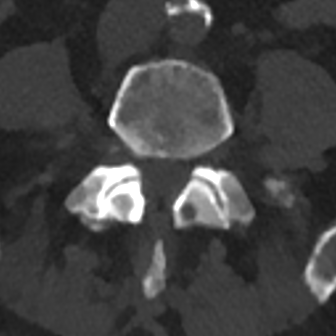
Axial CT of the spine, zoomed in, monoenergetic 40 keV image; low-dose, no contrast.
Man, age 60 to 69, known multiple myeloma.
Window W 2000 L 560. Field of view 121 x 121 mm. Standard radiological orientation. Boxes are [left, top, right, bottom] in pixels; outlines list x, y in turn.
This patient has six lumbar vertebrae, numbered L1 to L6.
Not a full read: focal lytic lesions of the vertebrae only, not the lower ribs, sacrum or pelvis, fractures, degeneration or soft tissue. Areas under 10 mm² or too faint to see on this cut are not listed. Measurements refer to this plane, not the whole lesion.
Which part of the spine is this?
The slice lies in the lumbar spine.
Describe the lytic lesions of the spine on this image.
No focal lytic lesion is marked on this image.